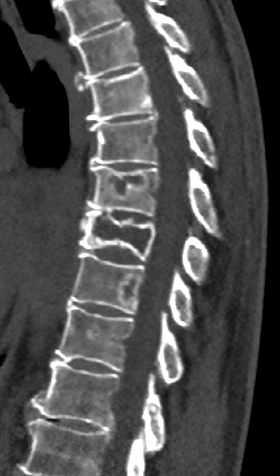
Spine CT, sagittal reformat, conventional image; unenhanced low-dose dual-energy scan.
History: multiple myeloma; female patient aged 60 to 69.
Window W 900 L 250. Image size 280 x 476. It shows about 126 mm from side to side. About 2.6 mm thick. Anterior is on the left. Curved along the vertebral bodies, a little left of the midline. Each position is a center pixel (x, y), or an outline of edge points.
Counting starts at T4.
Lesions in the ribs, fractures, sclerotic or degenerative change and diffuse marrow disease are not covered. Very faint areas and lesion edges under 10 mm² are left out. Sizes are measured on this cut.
The image shows T4 to L1.
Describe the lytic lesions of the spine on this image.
| Label | Size on this cut | Position |
|---|---|---|
| lytic lesion | 1.6 x 0.8 cm | outline (124, 176) (139, 176) (142, 178) (142, 182) (138, 184) (126, 182) (124, 184) (124, 191) (121, 193) (116, 191) (115, 184) (110, 183) (108, 180) (110, 178) (122, 180) |
| lytic lesion | 2.6 x 1.1 cm | outline (99, 217) (106, 219) (119, 228) (147, 229) (148, 239) (144, 246) (144, 250) (140, 251) (133, 244) (120, 237) (105, 238) (97, 235) (94, 228) |
| lytic lesion | 1.0 x 0.5 cm | center (129, 289) |